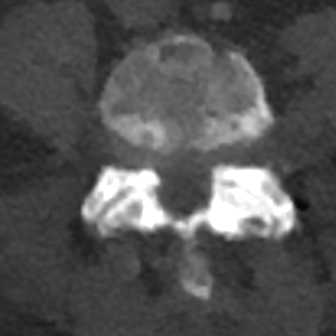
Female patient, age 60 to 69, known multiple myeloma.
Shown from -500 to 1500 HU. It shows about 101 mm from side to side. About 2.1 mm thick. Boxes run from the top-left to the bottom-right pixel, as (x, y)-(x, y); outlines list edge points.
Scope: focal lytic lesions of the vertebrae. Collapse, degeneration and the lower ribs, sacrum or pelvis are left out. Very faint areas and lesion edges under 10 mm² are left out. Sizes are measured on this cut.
Transverse CT image centered on the spine, monoenergetic 40 keV image; low-dose, no contrast.
Region: lumbar spine.
Spine lesions on this image:
[{"label": "focal osteolytic lesion", "size": "11 by 5 mm", "location": "(160, 45)-(193, 61)"}]